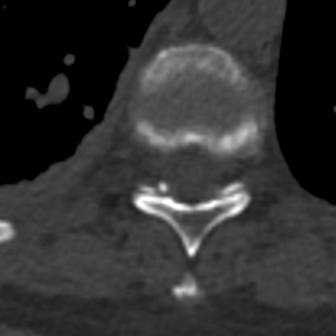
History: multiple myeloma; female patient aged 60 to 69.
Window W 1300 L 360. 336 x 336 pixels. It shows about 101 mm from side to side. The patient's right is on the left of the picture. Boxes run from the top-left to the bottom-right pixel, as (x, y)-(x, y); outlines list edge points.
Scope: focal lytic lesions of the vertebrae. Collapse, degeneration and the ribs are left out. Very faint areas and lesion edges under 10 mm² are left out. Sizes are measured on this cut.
Transverse CT image centered on the spine, conventional image; non-contrast, dual-layer spectral CT.
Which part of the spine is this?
The slice lies in the thoracic spine.
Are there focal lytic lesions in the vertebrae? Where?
- 10 x 6 mm osteolytic lesion, at (182, 212)-(213, 232).